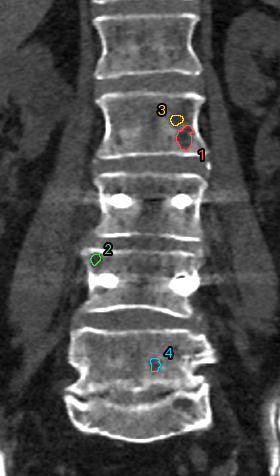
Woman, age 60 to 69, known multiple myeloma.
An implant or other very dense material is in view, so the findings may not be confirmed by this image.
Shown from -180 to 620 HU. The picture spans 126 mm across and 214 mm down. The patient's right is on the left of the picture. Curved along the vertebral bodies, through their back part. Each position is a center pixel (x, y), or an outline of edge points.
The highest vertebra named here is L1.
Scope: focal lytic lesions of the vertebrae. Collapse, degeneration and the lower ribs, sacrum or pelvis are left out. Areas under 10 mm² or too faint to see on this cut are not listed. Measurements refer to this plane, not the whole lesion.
Coronal CT reformat of the spine, conventional reconstruction; non-contrast, dual-layer spectral CT.
The image shows L1 to L5.
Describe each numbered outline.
1. Osteolytic lesion, 11 by 7 mm, at center (184, 137).
2. Osteolytic lesion, 5 by 3 mm, at center (95, 259).
3. Osteolytic lesion, 5 by 4 mm, at center (176, 120).
4. Osteolytic lesion, 6 by 4 mm, at center (155, 364).